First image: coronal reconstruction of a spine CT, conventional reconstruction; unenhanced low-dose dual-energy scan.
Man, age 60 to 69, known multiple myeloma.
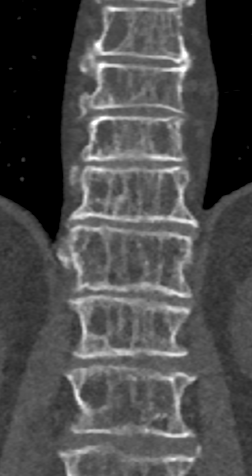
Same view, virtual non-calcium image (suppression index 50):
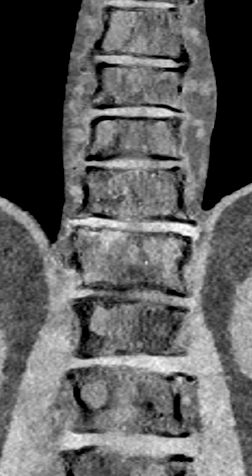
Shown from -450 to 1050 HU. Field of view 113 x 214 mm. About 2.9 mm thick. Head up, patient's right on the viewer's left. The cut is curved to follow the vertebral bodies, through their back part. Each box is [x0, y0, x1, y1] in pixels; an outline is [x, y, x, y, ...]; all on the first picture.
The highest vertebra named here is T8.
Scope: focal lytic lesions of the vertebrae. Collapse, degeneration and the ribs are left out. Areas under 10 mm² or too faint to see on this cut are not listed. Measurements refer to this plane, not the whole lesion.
The image shows T8 to L3.
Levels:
T8: [93, 6, 188, 61]
T9: [89, 62, 188, 111]
T10: [80, 115, 183, 160]
T11: [70, 166, 196, 225]
T12: [69, 225, 192, 297]
L1: [69, 295, 190, 358]
L2: [65, 367, 194, 438]
L3: [58, 446, 194, 475]
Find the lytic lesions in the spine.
[{"label": "focal lytic lesion", "size": "18 x 10 mm", "location": "in 3 parts (size of the first), [104, 12, 128, 48], [134, 36, 144, 50] and [167, 19, 181, 32]", "density": "mean about 0 HU"},
{"label": "focal lytic lesion", "size": "16 x 10 mm", "location": "in 3 parts (size of the first), [106, 68, 128, 99], [156, 73, 172, 100] and [131, 71, 142, 90]", "density": "mean about 20 HU"},
{"label": "focal lytic lesion", "size": "14 x 8 mm", "location": "in 2 parts (size of the first), [152, 122, 171, 152] and outline [102, 122, 109, 122, 113, 129, 120, 131, 112, 134, 112, 142, 110, 144, 98, 147, 95, 152, 92, 152, 93, 146, 97, 141, 98, 125]", "density": "mean about 10 HU"},
{"label": "focal lytic lesion", "size": "18 x 8 mm", "location": "in 3 parts (size of the first), [160, 174, 177, 213], [88, 177, 121, 197] and [92, 203, 102, 211]", "density": "mean about 0 HU"},
{"label": "focal lytic lesion", "size": "8 x 4 mm", "location": "[128, 174, 136, 192]"},
{"label": "focal lytic lesion", "size": "7 x 3 mm", "location": "[76, 233, 83, 247]"},
{"label": "focal lytic lesion", "size": "23 x 12 mm", "location": "[80, 233, 107, 282]", "density": "mean about 40 HU"},
{"label": "focal lytic lesion", "size": "5 x 3 mm", "location": "[108, 272, 115, 282]"},
{"label": "focal lytic lesion", "size": "9 x 4 mm", "location": "[111, 234, 120, 253]"},
{"label": "focal lytic lesion", "size": "6 x 4 mm", "location": "[128, 241, 138, 254]"},
{"label": "focal lytic lesion", "size": "23 x 16 mm", "location": "outline [171, 239, 176, 240, 179, 245, 180, 254, 173, 257, 172, 267, 169, 270, 171, 273, 171, 283, 161, 284, 165, 263, 159, 261, 156, 264, 152, 264, 143, 248, 142, 242, 157, 240, 159, 242, 157, 248, 161, 250, 163, 243]", "density": "mean about 0 HU"},
{"label": "focal lytic lesion", "size": "13 x 8 mm", "location": "in 2 parts (size of the first), [90, 307, 107, 334] and [108, 308, 117, 323]", "density": "mean about -30 HU"},
{"label": "focal lytic lesion", "size": "10 x 6 mm", "location": "[154, 315, 168, 335]", "density": "mean about -10 HU"},
{"label": "focal lytic lesion", "size": "14 x 12 mm", "location": "[80, 377, 106, 406]", "density": "mean about -40 HU"},
{"label": "focal lytic lesion", "size": "20 x 12 mm", "location": "in 3 parts (size of the first), [113, 383, 140, 424], [154, 382, 170, 411] and [152, 418, 166, 429]", "density": "mean about -10 HU"},
{"label": "focal lytic lesion", "size": "partly shown", "location": "in 3 parts, [147, 463, 166, 475], [80, 455, 93, 473] and [132, 470, 142, 475]", "density": "mean about 0 HU"}]